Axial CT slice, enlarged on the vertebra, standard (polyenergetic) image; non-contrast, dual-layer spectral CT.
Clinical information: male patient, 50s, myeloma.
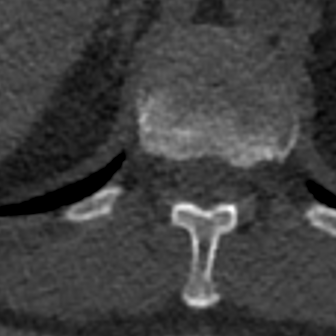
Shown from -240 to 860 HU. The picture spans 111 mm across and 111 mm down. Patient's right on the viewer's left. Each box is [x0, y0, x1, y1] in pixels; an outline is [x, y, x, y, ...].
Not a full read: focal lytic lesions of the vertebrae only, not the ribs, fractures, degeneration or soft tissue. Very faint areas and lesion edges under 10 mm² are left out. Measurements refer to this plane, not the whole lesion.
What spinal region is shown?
The slice lies in the thoracic spine.
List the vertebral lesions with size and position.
No focal lytic lesion is marked on this image.